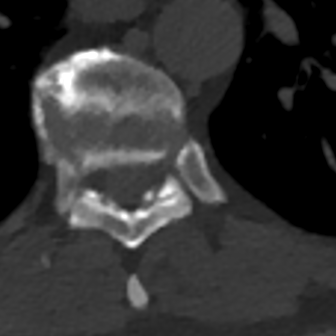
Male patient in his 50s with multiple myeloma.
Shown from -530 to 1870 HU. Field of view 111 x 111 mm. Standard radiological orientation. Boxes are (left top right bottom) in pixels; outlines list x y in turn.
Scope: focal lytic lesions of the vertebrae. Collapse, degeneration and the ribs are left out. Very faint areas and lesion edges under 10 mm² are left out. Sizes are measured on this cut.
Axial CT of the spine, zoomed in, 40 keV virtual monoenergetic image; low-dose technique without contrast.
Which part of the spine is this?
Thoracic spine.
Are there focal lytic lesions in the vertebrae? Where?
No lytic lesion was outlined on this cut.